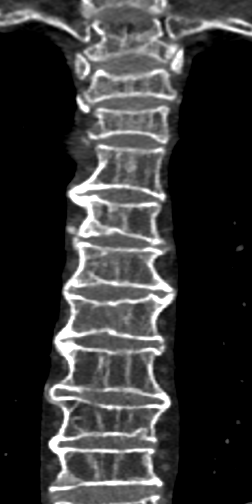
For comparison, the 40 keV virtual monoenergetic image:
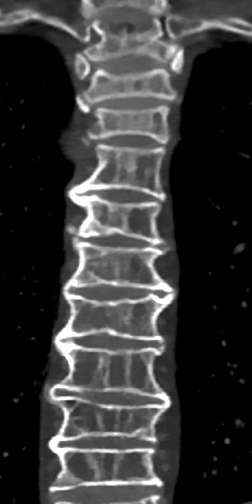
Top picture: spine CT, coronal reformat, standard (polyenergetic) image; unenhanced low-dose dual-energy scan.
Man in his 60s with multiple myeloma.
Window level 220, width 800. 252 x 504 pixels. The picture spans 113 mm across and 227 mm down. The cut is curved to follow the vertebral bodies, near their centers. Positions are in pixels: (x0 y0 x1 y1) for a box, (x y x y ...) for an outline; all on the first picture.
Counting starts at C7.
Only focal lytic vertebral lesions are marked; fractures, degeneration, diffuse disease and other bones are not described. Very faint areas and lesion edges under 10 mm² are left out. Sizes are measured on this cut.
Vertebrae in view: C7 to T11.
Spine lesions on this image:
- Partly shown lytic lesion, at (92 0 103 5).
- 1.1 x 0.4 cm lytic lesion, at (110 23 134 32).
- 0.4 x 0.3 cm lytic lesion, at (134 81 141 89).
- 0.9 x 0.7 cm lytic lesion, at (149 75 166 91).
- 0.9 x 0.4 cm lytic lesion, at (153 113 162 132).
- 1.4 x 0.7 cm lytic lesion, outline (111 155 113 156 115 163 115 175 108 182 99 182 97 176 107 166).
- 1.6 x 0.8 cm lytic lesion, outline (143 155 154 156 154 169 145 168 143 171 145 176 149 176 154 172 154 186 152 190 147 186 145 178 143 182 136 179 138 158).
- 0.8 x 0.3 cm lytic lesion, at (99 206 106 223).
- 1.5 x 1.0 cm lytic lesion, outline (133 209 147 210 148 222 150 224 150 234 148 236 140 232 133 232 130 229 126 213).
- 1.4 x 1.0 cm lytic lesion, outline (134 256 141 259 143 263 142 266 148 269 152 276 150 282 130 280 128 276 129 259).
- 1.9 x 1.4 cm lytic lesion, in 2 parts (size of the first), outline (76 301 79 301 81 305 90 304 93 308 104 307 104 314 111 322 100 328 82 327 80 331 76 330 73 327 73 323 79 312 79 309 75 305) and outline (136 304 143 304 146 307 146 311 139 322 141 329 145 331 141 335 132 331 132 320 134 316 132 310).
- 1.7 x 1.4 cm lytic lesion, in 3 parts (size of the first), outline (77 351 95 352 98 359 98 366 104 369 102 376 95 377 90 383 75 384 73 381 73 372 78 360), outline (135 355 139 357 146 368 144 382 147 391 136 387 131 382 132 356) and outline (113 356 121 356 124 359 124 382 115 386 108 384 110 380 110 364).
- 2.0 x 1.5 cm lytic lesion, in 3 parts (size of the first), outline (67 400 73 400 75 405 83 403 92 406 99 430 89 430 86 427 75 425 74 428 76 430 71 435 67 435 66 430 69 422 73 423 75 421 75 418 71 415 74 407 67 405), outline (122 410 126 410 128 414 124 422 126 429 131 424 134 415 144 416 146 421 145 426 134 427 129 431 119 430 120 420 118 417) and (101 410 115 430).
- 2.2 x 1.2 cm lytic lesion, in 2 parts (size of the first), outline (133 452 141 454 141 463 146 469 143 476 134 476 127 479 103 478 105 472 101 468 103 463 99 458 104 457 106 454 115 455 115 461 111 467 111 474 117 475 119 464 124 459 125 454) and outline (74 453 82 453 89 468 93 471 93 476 90 480 84 480 76 476 68 467 68 460).